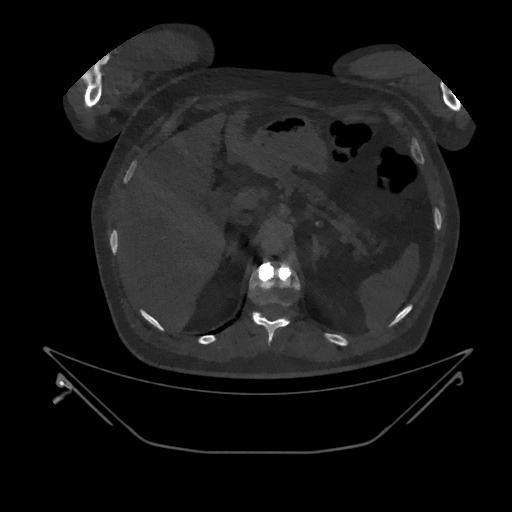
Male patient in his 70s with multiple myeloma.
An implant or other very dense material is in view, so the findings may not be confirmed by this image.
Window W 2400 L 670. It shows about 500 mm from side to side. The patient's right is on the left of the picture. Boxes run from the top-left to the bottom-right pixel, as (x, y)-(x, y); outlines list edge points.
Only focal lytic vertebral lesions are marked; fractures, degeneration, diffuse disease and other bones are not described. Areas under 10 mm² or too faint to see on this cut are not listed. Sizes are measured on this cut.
Axial CT slice of the trunk, virtual monoenergetic reconstruction at 40 keV; non-contrast, dual-layer spectral CT.
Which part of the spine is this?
Region: thoracic spine.
Levels in the slice: T11 and T12.
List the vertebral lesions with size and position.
No lytic lesion was outlined on this cut.